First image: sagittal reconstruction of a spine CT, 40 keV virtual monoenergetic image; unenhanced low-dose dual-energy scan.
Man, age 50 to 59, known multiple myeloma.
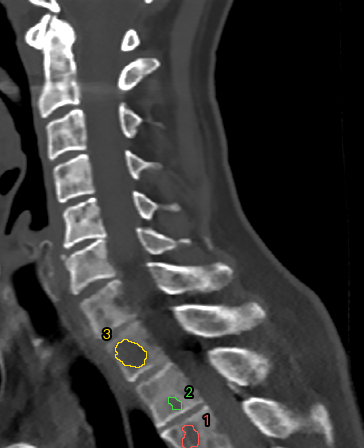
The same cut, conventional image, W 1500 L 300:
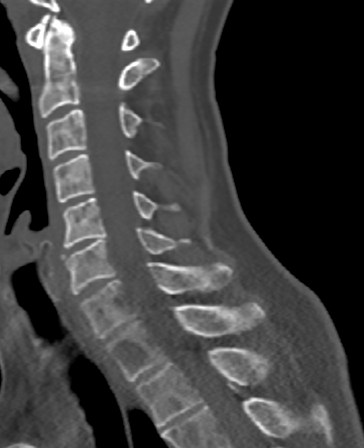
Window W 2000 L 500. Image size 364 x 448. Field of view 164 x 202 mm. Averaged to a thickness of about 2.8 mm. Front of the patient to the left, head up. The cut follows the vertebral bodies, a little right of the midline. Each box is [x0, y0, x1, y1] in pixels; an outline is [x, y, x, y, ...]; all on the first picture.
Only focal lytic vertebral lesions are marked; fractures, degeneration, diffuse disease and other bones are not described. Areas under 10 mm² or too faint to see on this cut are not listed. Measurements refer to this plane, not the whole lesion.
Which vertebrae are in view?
Levels shown: C1 to T3.
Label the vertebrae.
C1: [25, 14, 139, 50]
C2: [39, 17, 158, 117]
C3: [47, 103, 143, 158]
C4: [54, 152, 159, 201]
C5: [64, 192, 178, 247]
C6: [64, 228, 187, 293]
C7: [81, 263, 231, 337]
T1: [107, 303, 264, 380]
T2: [136, 347, 266, 426]
T3: [163, 398, 330, 447]
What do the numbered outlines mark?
1. Focal osteolytic lesion, partly visible, at [183, 426, 197, 447].
2. Focal osteolytic lesion, 0.7 x 0.4 cm, at [169, 398, 180, 408].
3. Focal osteolytic lesion, 1.4 x 1.0 cm, at [116, 340, 145, 366].